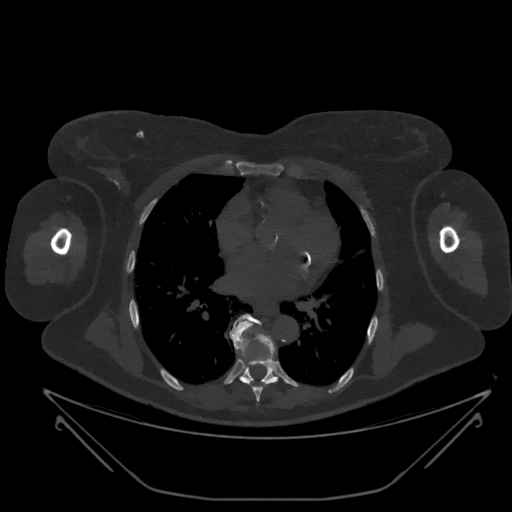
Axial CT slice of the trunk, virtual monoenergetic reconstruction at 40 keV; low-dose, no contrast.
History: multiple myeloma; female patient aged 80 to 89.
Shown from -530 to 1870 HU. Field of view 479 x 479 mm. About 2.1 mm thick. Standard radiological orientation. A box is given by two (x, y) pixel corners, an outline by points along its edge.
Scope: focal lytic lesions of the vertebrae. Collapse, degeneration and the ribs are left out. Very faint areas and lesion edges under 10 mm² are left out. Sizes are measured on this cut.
Thoracic spine.
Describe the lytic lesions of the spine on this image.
No lytic lesion was outlined on this cut.